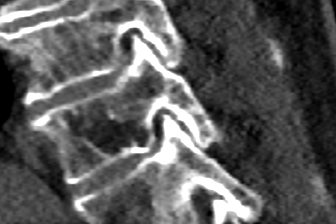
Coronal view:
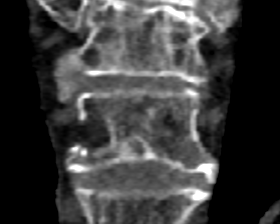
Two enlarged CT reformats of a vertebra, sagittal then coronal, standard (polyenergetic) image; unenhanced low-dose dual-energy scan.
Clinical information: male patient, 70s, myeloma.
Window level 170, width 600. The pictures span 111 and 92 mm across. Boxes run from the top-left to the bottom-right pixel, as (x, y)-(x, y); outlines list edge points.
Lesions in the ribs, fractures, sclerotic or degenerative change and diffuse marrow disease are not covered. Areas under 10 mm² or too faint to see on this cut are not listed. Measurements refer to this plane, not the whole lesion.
Region: thoracic spine.
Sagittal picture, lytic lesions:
- 5 mm lytic lesion, at (51, 67)-(62, 81).
- 4 mm lytic lesion, at (99, 33)-(111, 43).
- 6 mm lytic lesion, at (102, 11)-(118, 21).
- 29 mm lytic lesion, outline (95, 101) (103, 104) (109, 119) (118, 122) (128, 117) (131, 106) (139, 106) (139, 123) (148, 134) (145, 144) (140, 146) (133, 141) (110, 154) (82, 136) (78, 143) (93, 152) (100, 161) (89, 163) (76, 155) (74, 137) (69, 134) (69, 125) (63, 113) (69, 110) (75, 115); about -20 HU inside.
- 11 mm lytic lesion, at (126, 77)-(154, 100); about 0 HU inside.
- Partly shown lytic lesion, at (102, 199)-(126, 223); about -30 HU inside.
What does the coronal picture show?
- 6 mm lytic lesion, in 2 parts (size of the first), (82, 48)-(98, 65) and (96, 27)-(112, 42).
- 5 mm lytic lesion, at (143, 19)-(151, 32).
- 5 mm lytic lesion, at (173, 33)-(186, 43).
- 17 mm lytic lesion, at (81, 98)-(109, 149); about -40 HU inside.
- 20 mm lytic lesion, outline (167, 112) (171, 113) (176, 120) (183, 120) (186, 130) (184, 142) (194, 145) (198, 150) (198, 158) (192, 166) (186, 165) (178, 158) (168, 156) (153, 145) (156, 138) (168, 136) (170, 133) (167, 128) (161, 126) (161, 117); about 10 HU inside.
- Partly shown lytic lesion, at (155, 200)-(172, 223).
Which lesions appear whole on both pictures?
Sagittal (51, 67)-(62, 81) matches coronal (143, 19)-(151, 32); AP 4 mm, transverse 3 mm, craniocaudal 5 mm.
The lesion at (63, 101)-(148, 163) (sagittal) is the one at (81, 98)-(109, 149) (coronal): 28 mm front to back, 9 mm side to side, 21 mm tall.